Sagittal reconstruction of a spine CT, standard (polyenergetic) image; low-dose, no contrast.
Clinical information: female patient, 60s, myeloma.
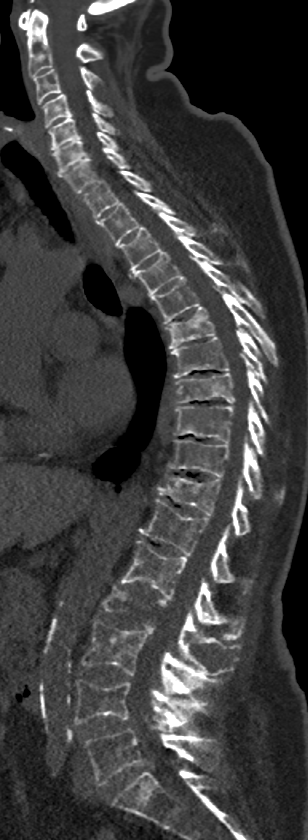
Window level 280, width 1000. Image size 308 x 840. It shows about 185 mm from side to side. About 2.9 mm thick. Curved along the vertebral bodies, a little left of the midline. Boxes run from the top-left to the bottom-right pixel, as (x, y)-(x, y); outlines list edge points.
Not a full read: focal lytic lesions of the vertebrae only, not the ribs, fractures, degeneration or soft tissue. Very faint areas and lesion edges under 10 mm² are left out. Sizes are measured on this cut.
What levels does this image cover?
Vertebrae in view: C1 to L5.
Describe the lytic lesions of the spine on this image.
- 0.8 x 0.6 cm osteolytic lesion, at (32, 42)-(42, 53).
- 0.6 x 0.4 cm osteolytic lesion, at (46, 75)-(54, 83).
- 0.6 x 0.4 cm osteolytic lesion, at (61, 155)-(68, 163).
- 1.3 x 0.5 cm osteolytic lesion, at (106, 220)-(120, 238).
- 1.0 x 0.7 cm osteolytic lesion, at (128, 249)-(142, 262).
- 1.2 x 0.6 cm osteolytic lesion, at (142, 273)-(157, 286).
- 0.5 x 0.3 cm osteolytic lesion, at (186, 280)-(192, 285).
- 0.7 x 0.3 cm osteolytic lesion, at (184, 384)-(189, 393).
- 1.0 x 0.3 cm osteolytic lesion, at (180, 448)-(184, 463).
- 0.6 x 0.3 cm osteolytic lesion, at (219, 448)-(224, 456).